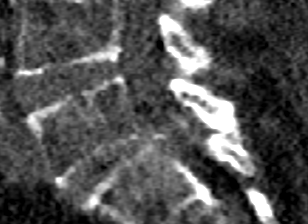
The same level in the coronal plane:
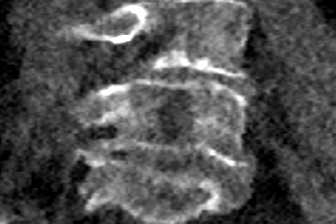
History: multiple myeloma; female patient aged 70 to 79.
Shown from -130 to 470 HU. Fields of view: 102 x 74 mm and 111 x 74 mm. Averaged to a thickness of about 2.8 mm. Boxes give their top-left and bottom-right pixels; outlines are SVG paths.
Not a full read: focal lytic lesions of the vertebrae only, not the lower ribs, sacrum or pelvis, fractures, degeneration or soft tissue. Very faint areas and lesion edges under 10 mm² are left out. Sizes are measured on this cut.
Two enlarged CT reformats of a vertebra, sagittal then coronal, conventional reconstruction; non-contrast, dual-layer spectral CT.
Region: lumbar spine.
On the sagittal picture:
16 mm lytic lesion, outline M111 85L117 88L114 104L123 125L119 132L107 124L108 116L104 114L96 100V96Z.
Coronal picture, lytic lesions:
18 mm lytic lesion, at x1=157 y1=90 x2=189 y2=143.
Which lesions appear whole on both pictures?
The lesion at x1=96 y1=85 x2=123 y2=132 (sagittal) is the one at x1=157 y1=90 x2=189 y2=143 (coronal): 9 mm front to back, 11 mm side to side, 18 mm tall.